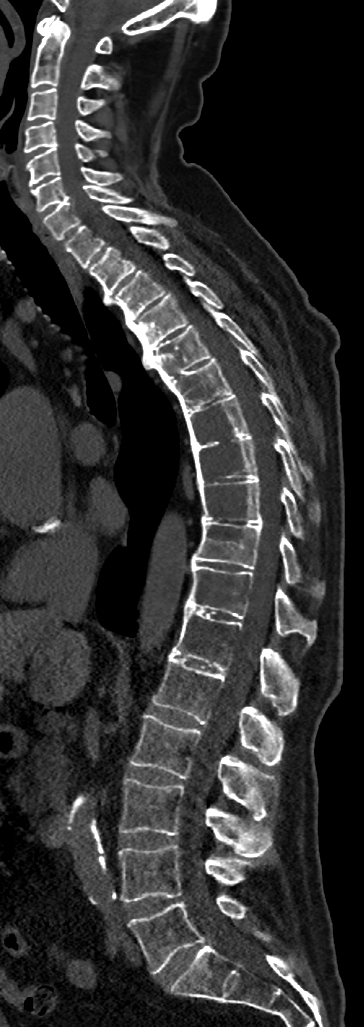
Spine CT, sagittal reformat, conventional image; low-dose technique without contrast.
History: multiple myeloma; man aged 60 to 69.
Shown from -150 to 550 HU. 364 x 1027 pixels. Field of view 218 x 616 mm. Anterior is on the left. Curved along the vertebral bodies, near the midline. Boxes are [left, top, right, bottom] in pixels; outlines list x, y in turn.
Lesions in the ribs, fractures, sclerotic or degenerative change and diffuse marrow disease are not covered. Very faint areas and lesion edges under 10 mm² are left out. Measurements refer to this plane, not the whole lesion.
The image shows C1 to L5.
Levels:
C1: [37, 15, 111, 54]
C2: [31, 17, 118, 89]
C3: [28, 88, 104, 119]
C4: [24, 120, 108, 152]
C5: [26, 143, 106, 185]
C6: [31, 168, 122, 211]
C7: [43, 186, 130, 239]
T1: [65, 206, 175, 268]
T2: [90, 227, 168, 301]
T3: [108, 254, 194, 323]
T4: [128, 279, 222, 358]
T5: [145, 304, 255, 382]
T6: [167, 351, 290, 419]
T7: [183, 393, 310, 477]
T8: [191, 404, 320, 514]
T9: [198, 479, 302, 537]
T10: [192, 523, 323, 596]
T11: [186, 566, 316, 644]
T12: [171, 606, 299, 714]
L1: [153, 657, 282, 765]
L2: [130, 715, 266, 819]
L3: [119, 779, 271, 856]
L4: [119, 845, 250, 901]
L5: [128, 895, 246, 973]
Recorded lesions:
| Label | Size on this cut | Position |
|---|---|---|
| focal lytic lesion | 6 x 5 mm | [91, 73, 100, 81] |
| focal lytic lesion | 10 x 6 mm | [160, 343, 175, 353] |
| focal lytic lesion | 45 x 26 mm | outline [217, 404, 220, 404, 227, 422, 232, 426, 230, 440, 240, 448, 243, 468, 218, 477, 204, 477, 200, 452, 220, 443, 210, 440, 202, 444, 197, 440, 191, 418, 195, 413] |
| focal lytic lesion | 30 x 21 mm | outline [217, 485, 244, 485, 246, 487, 246, 513, 244, 517, 222, 519, 220, 516, 212, 516, 208, 512, 205, 488] |
| focal lytic lesion | 22 x 10 mm | [207, 525, 243, 541] |
| focal lytic lesion | 36 x 24 mm | outline [201, 571, 238, 577, 248, 574, 248, 596, 243, 596, 245, 602, 237, 602, 237, 607, 242, 610, 241, 613, 223, 606, 197, 602, 195, 594] |
| focal lytic lesion | 34 x 23 mm | outline [191, 617, 199, 617, 212, 623, 237, 626, 238, 631, 233, 645, 228, 645, 226, 640, 219, 642, 223, 651, 217, 656, 206, 657, 189, 651, 183, 639] |
| focal lytic lesion | 37 x 24 mm | outline [173, 668, 181, 668, 220, 681, 220, 686, 216, 689, 218, 692, 216, 700, 209, 712, 204, 714, 202, 709, 197, 711, 193, 707, 184, 708, 177, 703, 173, 705, 163, 703, 166, 680] |